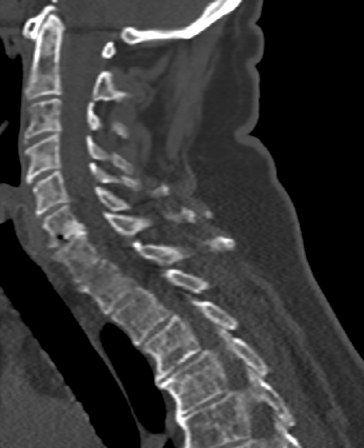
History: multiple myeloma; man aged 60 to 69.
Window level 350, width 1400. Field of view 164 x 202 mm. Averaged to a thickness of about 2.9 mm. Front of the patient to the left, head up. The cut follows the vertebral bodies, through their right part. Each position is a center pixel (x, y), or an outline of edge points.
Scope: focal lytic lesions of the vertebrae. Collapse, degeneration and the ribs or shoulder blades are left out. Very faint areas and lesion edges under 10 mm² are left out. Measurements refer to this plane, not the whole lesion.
Sagittal CT reformat of the spine, standard (polyenergetic) image; low-dose technique without contrast.
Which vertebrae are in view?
The image shows C1 to T6.
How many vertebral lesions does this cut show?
Three osteolytic lesions.
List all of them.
- 7 x 6 mm osteolytic lesion, at center (46, 64).
- 8 x 4 mm osteolytic lesion, at center (175, 355).
- Partly shown osteolytic lesion, at center (204, 437).